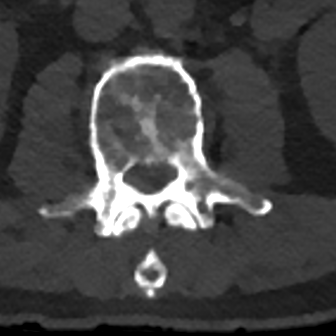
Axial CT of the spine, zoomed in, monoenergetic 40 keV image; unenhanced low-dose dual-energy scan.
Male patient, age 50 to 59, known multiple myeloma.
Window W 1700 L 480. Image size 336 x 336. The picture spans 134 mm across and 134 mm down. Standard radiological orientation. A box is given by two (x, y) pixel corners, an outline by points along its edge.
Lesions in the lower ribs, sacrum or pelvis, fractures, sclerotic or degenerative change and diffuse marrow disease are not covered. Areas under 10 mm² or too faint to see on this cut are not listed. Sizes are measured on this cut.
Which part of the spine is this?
The slice lies in the lumbar spine.
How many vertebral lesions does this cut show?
Two osteolytic lesions.
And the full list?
Osteolytic lesion, 5 x 3 mm, at (144, 271)-(155, 278).
Osteolytic lesion, 39 x 22 mm, seen as 2 separate areas, of which the first was measured, outline (150, 66) (175, 73) (179, 81) (186, 84) (186, 93) (193, 100) (193, 105) (185, 101) (181, 107) (186, 114) (195, 114) (195, 134) (176, 139) (173, 151) (163, 145) (156, 126) (156, 103) (159, 102) (162, 109) (171, 109) (172, 104) (159, 94) (154, 94) (149, 101) (140, 101) (137, 94) (126, 94) (118, 83) (120, 74) (137, 76) (147, 73) and outline (106, 84) (109, 85) (108, 91) (117, 102) (131, 108) (138, 126) (134, 138) (136, 140) (149, 139) (150, 143) (146, 150) (127, 150) (125, 141) (113, 131) (111, 120) (97, 122) (99, 98) (103, 94).